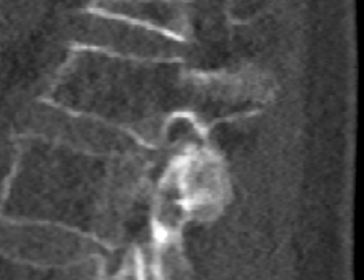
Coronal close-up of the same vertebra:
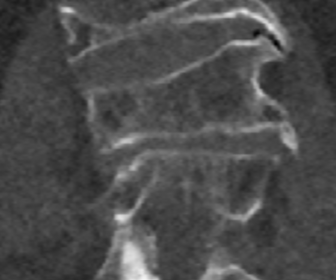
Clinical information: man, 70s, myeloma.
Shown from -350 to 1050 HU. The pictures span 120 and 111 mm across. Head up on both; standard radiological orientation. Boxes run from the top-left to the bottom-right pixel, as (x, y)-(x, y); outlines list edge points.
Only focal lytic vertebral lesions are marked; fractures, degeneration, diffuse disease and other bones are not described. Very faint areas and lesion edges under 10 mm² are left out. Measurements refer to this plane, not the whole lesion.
Spine CT, one level in sagittal and coronal reformats, conventional reconstruction; non-contrast, dual-layer spectral CT.
The pictures show the lumbar spine.
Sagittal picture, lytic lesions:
Partly shown lytic lesion, at (140, 0)-(175, 24).
31 by 19 mm lytic lesion, in 2 parts (size of the first), outline (116, 62) (127, 63) (133, 69) (174, 63) (178, 69) (172, 84) (178, 102) (163, 111) (146, 99) (142, 103) (141, 118) (133, 120) (129, 111) (108, 117) (96, 108) (93, 101) (103, 97) (112, 86) (121, 84) (122, 76) (115, 77) (111, 72) and (61, 72)-(83, 103).
4 by 3 mm lytic lesion, at (87, 70)-(98, 81).
36 by 20 mm lytic lesion, outline (61, 159) (105, 162) (100, 170) (103, 174) (83, 175) (82, 179) (87, 182) (70, 188) (85, 198) (78, 207) (84, 216) (44, 218) (41, 215) (9, 214) (12, 210) (24, 208) (27, 200) (43, 197) (29, 194) (24, 182) (48, 179) (52, 172) (60, 170) (63, 165).
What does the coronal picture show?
- 11 by 5 mm lytic lesion, outline (82, 23) (89, 27) (87, 44) (75, 53) (71, 53) (70, 48) (79, 41) (77, 29).
- 12 by 10 mm lytic lesion, at (97, 98)-(128, 130).
- 22 by 15 mm lytic lesion, at (200, 55)-(244, 120).
- 14 by 9 mm lytic lesion, at (227, 169)-(255, 207).
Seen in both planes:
The lesion at (9, 159)-(105, 218) (sagittal) is the one at (227, 169)-(255, 207) (coronal): 32 mm front to back, 9 mm side to side, 20 mm tall.